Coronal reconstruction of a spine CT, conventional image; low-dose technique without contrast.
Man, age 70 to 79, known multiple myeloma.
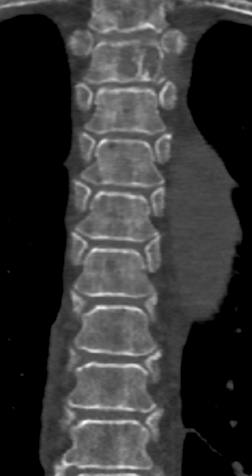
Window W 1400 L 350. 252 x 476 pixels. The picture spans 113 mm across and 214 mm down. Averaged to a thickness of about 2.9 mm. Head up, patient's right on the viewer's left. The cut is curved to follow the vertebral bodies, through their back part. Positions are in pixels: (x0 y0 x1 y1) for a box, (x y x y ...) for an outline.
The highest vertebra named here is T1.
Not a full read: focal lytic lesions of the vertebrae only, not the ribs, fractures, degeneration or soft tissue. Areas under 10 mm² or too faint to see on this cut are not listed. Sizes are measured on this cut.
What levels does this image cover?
The image shows T1 to T9.
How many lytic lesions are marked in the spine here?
One focal osteolytic lesion.
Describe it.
Focal osteolytic lesion, 14 by 7 mm, at (144 46 160 75).